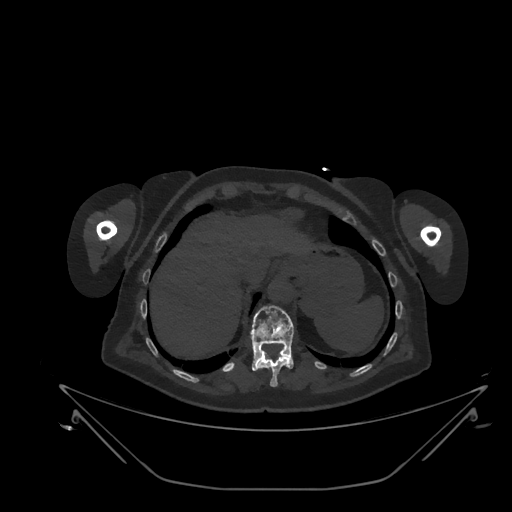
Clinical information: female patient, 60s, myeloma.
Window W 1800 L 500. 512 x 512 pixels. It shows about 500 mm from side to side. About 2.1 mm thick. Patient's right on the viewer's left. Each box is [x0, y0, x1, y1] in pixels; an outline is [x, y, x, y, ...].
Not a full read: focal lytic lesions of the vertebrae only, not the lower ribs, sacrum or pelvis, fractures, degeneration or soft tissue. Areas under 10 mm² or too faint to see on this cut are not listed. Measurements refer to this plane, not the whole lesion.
Transverse CT image of the body, 40 keV virtual monoenergetic image; low-dose, no contrast.
Thoracic and lumbar spine.
Recorded lesions:
| Label | Size on this cut | Position |
|---|---|---|
| osteolytic lesion | 13 by 10 mm | in 5 parts (size of the first), [257, 311, 268, 320], [277, 311, 284, 317], [257, 337, 260, 341], [255, 322, 258, 328] and [284, 320, 287, 323] |